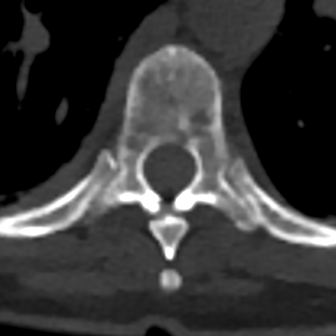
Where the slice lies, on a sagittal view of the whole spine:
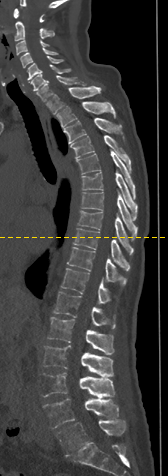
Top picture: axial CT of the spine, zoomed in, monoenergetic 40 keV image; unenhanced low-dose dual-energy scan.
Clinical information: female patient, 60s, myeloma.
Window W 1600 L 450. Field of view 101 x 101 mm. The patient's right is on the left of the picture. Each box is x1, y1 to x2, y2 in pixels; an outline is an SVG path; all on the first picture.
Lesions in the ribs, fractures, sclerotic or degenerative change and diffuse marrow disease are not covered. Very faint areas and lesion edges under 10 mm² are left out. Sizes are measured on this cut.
The slice cuts parts of T8 and T9.
T9 lies at x1=94 y1=45 x2=256 y2=229.
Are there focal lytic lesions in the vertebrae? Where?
Focal osteolytic lesion, 0.5 x 0.4 cm, at x1=192 y1=110 x2=207 y2=122.
In all, one focal osteolytic lesion on this image.